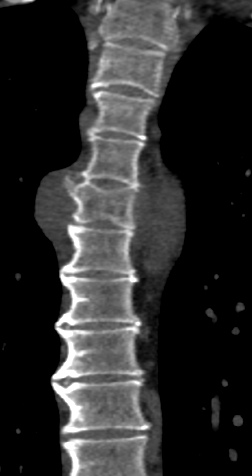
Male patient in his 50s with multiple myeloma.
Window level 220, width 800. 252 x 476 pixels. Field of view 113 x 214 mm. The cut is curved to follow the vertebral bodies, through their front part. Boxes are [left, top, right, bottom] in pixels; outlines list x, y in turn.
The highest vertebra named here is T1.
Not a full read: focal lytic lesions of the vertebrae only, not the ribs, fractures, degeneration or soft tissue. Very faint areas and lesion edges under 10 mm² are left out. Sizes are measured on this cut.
Coronal reconstruction of a spine CT, conventional image; unenhanced low-dose dual-energy scan.
The image shows T1 to T10.
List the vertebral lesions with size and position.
1.3 x 0.7 cm lytic lesion, outline [155, 11, 161, 11, 163, 15, 162, 34, 160, 37, 148, 35, 148, 25, 152, 19, 148, 17, 148, 13].
Total: one lytic lesion.